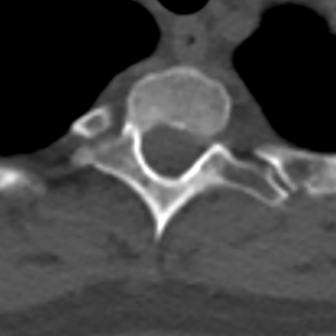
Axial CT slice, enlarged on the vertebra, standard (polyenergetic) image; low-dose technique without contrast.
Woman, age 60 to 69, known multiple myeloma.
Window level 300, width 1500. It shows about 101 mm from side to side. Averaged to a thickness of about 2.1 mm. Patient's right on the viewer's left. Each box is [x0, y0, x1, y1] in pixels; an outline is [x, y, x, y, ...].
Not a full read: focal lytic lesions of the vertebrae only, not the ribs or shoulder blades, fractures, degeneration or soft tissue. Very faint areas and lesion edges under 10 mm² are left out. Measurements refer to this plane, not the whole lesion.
The slice lies in the thoracic spine.
Lesions:
No focal lytic lesion is marked on this image.